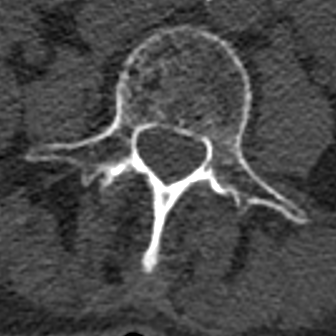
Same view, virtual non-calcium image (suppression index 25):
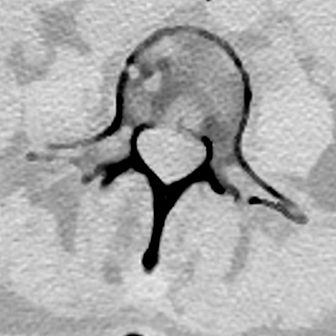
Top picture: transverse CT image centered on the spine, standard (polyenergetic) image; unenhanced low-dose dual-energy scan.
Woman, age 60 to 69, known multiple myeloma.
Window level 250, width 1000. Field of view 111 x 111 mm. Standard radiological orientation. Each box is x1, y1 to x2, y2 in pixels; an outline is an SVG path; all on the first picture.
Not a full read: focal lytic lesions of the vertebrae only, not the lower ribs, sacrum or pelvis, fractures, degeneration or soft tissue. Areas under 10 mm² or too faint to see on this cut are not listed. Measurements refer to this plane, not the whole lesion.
Region: lumbar spine.
Recorded lesions:
Osteolytic lesion, 7 by 5 mm, at x1=144 y1=71 x2=160 y2=90. Osteolytic lesion, 11 by 7 mm, outline M165 36H170L171 42L181 50L180 52L175 55L165 52L155 60H150V54L158 53L164 47Z. Osteolytic lesion, 12 by 9 mm, at x1=167 y1=99 x2=201 y2=128.
Summary: three osteolytic lesions.